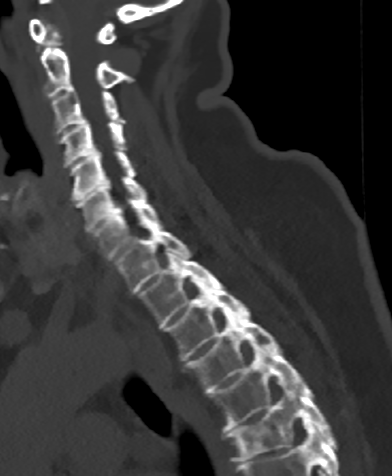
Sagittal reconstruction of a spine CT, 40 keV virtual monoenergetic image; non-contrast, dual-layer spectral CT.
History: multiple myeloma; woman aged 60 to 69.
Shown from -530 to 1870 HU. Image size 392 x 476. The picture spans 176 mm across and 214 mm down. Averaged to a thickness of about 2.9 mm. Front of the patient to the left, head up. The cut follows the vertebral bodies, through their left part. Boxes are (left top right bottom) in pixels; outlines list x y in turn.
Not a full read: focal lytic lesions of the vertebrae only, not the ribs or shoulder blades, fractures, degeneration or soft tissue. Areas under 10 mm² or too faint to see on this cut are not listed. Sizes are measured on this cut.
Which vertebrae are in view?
Levels shown: C1 to T7.
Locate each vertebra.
C1: (29 19 116 44)
C2: (40 48 133 96)
C3: (51 88 124 132)
C4: (61 119 124 166)
C5: (70 150 134 199)
C6: (76 176 146 230)
C7: (93 202 159 258)
T1: (115 227 190 292)
T2: (139 251 220 327)
T3: (166 281 249 360)
T4: (187 313 279 391)
T5: (210 346 311 429)
T6: (228 385 335 460)
T7: (238 426 337 475)
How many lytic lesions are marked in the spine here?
Six lytic lesions.
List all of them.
- Lytic lesion, 5 x 2 mm, at (72 134 77 145).
- Lytic lesion, 13 x 6 mm, at (149 291 169 313).
- Lytic lesion, 12 x 9 mm, at (180 321 205 342).
- Lytic lesion, 12 x 8 mm, at (205 357 226 377).
- Lytic lesion, 10 x 7 mm, at (262 424 278 444).
- Lytic lesion, partly visible, at (277 464 290 475).